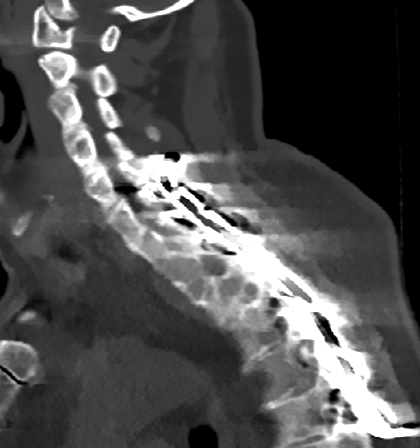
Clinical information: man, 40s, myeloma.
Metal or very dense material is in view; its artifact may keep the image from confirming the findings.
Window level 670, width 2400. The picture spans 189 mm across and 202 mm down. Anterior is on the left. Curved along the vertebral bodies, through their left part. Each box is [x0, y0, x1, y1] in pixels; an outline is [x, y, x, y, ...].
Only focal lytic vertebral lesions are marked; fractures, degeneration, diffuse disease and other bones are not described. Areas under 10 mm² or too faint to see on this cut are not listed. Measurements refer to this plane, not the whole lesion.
Spine CT, sagittal reformat, 40 keV virtual monoenergetic image; non-contrast, dual-layer spectral CT.
Levels shown: C1 to T6.
Spine lesions on this image:
No lytic lesion was outlined on this cut.